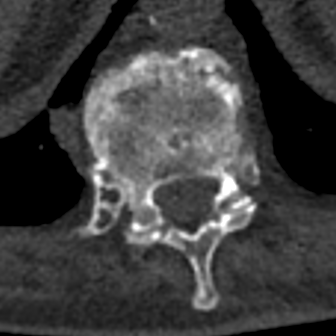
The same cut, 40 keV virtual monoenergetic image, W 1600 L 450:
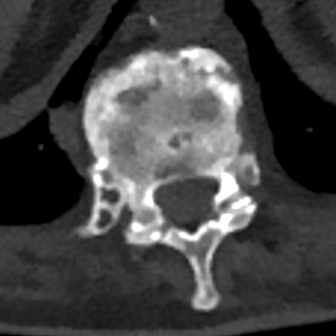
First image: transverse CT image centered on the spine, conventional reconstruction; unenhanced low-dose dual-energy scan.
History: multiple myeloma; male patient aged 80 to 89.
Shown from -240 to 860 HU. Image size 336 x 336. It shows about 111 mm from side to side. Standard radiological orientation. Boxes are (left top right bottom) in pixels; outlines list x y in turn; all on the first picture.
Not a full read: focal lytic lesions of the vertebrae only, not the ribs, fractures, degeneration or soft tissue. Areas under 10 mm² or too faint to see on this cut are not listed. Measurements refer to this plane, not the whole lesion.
Region: thoracic spine.
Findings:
[{"label": "osteolytic lesion", "size": "9 x 5 mm", "location": "(120 90 146 104)"}]